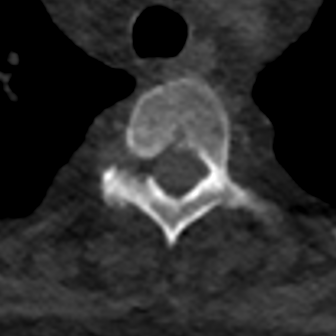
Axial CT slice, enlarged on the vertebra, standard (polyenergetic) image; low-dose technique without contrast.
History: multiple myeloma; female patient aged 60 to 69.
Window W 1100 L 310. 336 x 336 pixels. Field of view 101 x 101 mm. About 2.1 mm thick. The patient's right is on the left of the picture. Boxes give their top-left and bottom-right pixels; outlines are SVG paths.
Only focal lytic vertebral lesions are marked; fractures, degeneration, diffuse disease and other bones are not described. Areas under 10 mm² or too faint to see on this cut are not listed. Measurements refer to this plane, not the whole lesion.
The slice lies in the thoracic spine.
Lesions:
No lytic lesion was outlined on this cut.